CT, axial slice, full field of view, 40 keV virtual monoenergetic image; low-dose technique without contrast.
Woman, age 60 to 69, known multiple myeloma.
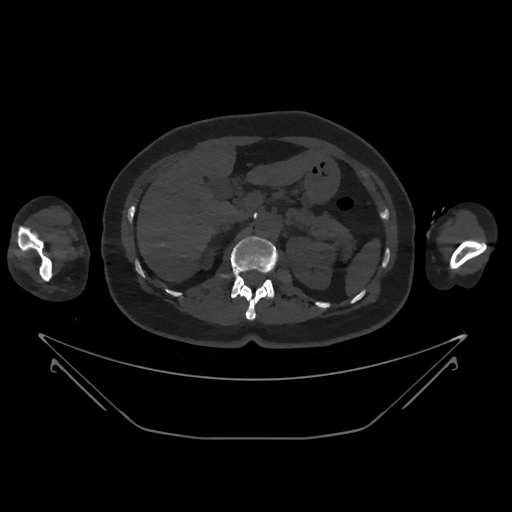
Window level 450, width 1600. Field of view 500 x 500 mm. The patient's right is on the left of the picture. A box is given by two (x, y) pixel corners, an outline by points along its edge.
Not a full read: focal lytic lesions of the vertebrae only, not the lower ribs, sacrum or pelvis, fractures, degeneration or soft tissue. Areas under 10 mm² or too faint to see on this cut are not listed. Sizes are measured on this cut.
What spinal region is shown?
The slice lies in the lumbar spine.
The slice cuts parts of L1 and L2.
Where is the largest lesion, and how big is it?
No focal lytic lesion is marked on this image.